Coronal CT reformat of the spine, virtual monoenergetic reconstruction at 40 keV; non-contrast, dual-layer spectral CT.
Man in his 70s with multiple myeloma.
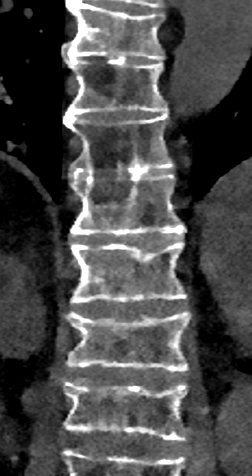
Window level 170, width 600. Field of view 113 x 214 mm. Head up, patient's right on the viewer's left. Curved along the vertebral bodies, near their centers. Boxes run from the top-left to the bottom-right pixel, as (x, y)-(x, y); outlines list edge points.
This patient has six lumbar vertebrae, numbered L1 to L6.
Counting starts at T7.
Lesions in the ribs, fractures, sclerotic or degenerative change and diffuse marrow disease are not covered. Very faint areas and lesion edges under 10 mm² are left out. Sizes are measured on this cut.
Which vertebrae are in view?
Levels shown: T7 to L3.
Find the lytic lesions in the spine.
29 by 19 mm osteolytic lesion, in 2 parts (size of the first), outline (77, 125) (92, 125) (100, 131) (104, 127) (114, 127) (120, 137) (115, 148) (120, 152) (125, 146) (131, 145) (132, 156) (129, 161) (124, 163) (118, 160) (114, 166) (95, 167) (90, 153) (90, 142) (85, 134) (77, 128) and (83, 64)-(116, 96).
10 by 6 mm osteolytic lesion, at (122, 80)-(136, 100).
15 by 6 mm osteolytic lesion, at (137, 125)-(151, 157).
20 by 14 mm osteolytic lesion, at (90, 173)-(132, 203).
10 by 8 mm osteolytic lesion, at (140, 205)-(156, 226).
6 by 2 mm osteolytic lesion, at (134, 270)-(147, 275).
10 by 8 mm osteolytic lesion, at (110, 341)-(129, 359).
Partly shown osteolytic lesion, at (142, 466)-(169, 475).